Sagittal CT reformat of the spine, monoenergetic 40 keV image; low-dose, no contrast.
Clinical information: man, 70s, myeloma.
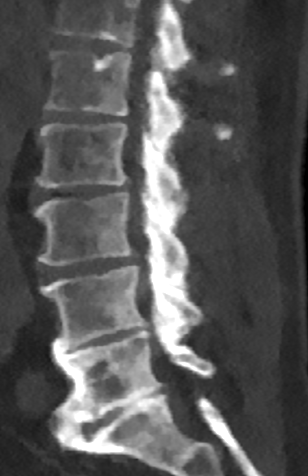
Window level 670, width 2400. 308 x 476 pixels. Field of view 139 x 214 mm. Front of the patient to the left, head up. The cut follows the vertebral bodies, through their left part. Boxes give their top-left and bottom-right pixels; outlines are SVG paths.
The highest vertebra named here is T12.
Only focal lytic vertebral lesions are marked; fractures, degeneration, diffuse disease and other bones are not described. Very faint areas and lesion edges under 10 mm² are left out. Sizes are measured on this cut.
Vertebrae in view: T12 to L5.
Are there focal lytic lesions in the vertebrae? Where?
- Focal lytic lesion, 10 mm, at x1=58 y1=150 x2=74 y2=171.
- Focal lytic lesion, 4 mm, at x1=80 y1=162 x2=87 y2=168.
- Focal lytic lesion, 9 mm, at x1=93 y1=360 x2=107 y2=377.
- Focal lytic lesion, 10 mm, at x1=106 y1=376 x2=122 y2=396.